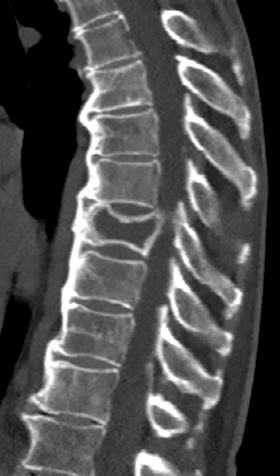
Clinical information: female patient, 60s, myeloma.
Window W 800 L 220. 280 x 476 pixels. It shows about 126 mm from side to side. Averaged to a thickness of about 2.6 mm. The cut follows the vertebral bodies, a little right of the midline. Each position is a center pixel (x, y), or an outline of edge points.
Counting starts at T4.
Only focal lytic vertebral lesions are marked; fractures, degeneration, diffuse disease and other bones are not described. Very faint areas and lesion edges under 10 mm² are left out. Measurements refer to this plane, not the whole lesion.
Sagittal reconstruction of a spine CT, virtual monoenergetic reconstruction at 120 keV; low-dose technique without contrast.
Levels shown: T4 to L1.
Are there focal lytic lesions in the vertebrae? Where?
28 mm focal osteolytic lesion, outline (102, 210) (105, 210) (108, 215) (120, 223) (144, 223) (153, 219) (155, 226) (142, 242) (142, 246) (126, 239) (106, 238) (94, 221).
Total: one focal osteolytic lesion.